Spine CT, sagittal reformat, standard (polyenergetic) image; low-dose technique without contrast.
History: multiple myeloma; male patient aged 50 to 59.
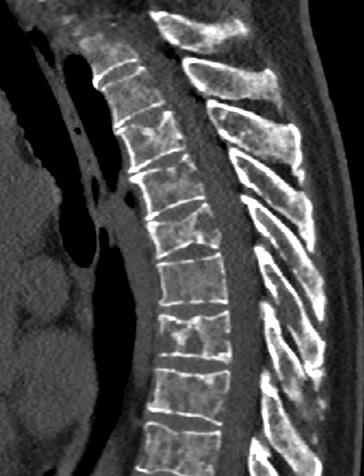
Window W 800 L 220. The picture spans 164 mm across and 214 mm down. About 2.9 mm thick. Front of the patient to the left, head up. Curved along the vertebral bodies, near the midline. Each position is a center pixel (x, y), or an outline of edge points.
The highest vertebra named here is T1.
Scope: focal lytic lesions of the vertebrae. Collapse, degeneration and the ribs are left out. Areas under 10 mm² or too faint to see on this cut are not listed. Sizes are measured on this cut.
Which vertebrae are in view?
Levels shown: T1 to T10.
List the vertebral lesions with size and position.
Partly shown osteolytic lesion, outline (27, 0) (112, 0) (116, 5) (109, 14) (117, 19) (111, 24) (127, 32) (134, 43) (125, 43) (122, 39) (109, 40) (101, 31) (85, 35) (87, 25) (80, 22) (71, 33) (77, 38) (74, 41) (80, 53) (68, 51) (54, 40) (55, 34) (51, 29) (35, 19) (36, 14) (24, 9) (23, 4).
6 mm osteolytic lesion, in 2 parts (size of the first), center (138, 137) and center (147, 153).
8 mm osteolytic lesion, in 2 parts (size of the first), center (160, 176) and center (181, 168).
5 mm osteolytic lesion, at center (171, 197).
5 mm osteolytic lesion, at center (168, 245).
12 mm osteolytic lesion, at center (207, 224).
7 mm osteolytic lesion, at center (208, 294).
10 mm osteolytic lesion, in 3 parts (size of the first), center (166, 341), center (193, 341) and center (176, 326).
11 mm osteolytic lesion, in 4 parts (size of the first), center (179, 401), center (211, 406), center (196, 383) and center (219, 382).
4 mm osteolytic lesion, at center (153, 429).
9 mm osteolytic lesion, in 2 parts (size of the first), center (170, 445) and center (173, 462).
8 mm osteolytic lesion, at center (210, 457).